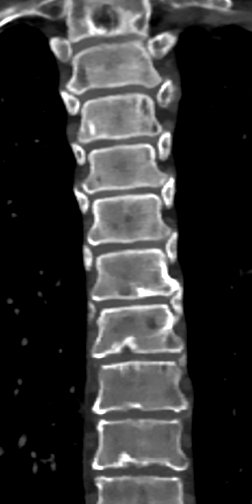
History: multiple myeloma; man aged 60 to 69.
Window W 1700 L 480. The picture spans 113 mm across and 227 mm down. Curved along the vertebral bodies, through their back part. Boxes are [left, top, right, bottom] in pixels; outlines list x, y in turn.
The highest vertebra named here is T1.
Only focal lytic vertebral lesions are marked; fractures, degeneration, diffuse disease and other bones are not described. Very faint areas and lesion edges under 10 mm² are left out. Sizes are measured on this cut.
Spine CT, coronal reformat, monoenergetic 40 keV image; unenhanced low-dose dual-energy scan.
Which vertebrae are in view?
The image shows T1 to T10.
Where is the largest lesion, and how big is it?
Focal lytic lesion, 11 mm, at [92, 5, 114, 27].
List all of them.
Focal lytic lesion, 11 mm, at [92, 5, 114, 27].
Focal lytic lesion, 5 mm, at [136, 17, 143, 27].
Focal lytic lesion, 8 mm, at [77, 66, 86, 82].
Focal lytic lesion, 5 mm, at [147, 319, 154, 328].
Focal lytic lesion, 5 mm, at [166, 387, 174, 397].